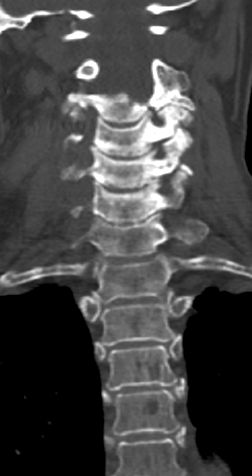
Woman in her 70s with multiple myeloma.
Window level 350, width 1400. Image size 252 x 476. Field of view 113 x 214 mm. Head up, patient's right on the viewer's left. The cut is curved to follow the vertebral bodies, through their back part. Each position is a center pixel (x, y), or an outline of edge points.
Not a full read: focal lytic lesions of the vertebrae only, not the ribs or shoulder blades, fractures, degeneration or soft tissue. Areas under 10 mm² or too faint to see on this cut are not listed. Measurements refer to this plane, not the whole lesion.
Spine CT, coronal reformat, standard (polyenergetic) image; low-dose, no contrast.
Vertebrae in view: C1 to T5.
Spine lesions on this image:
[{"label": "osteolytic lesion", "size": "0.4 x 0.3 cm", "location": "center (155, 265)"},
{"label": "osteolytic lesion", "size": "0.7 x 0.4 cm", "location": "center (153, 370)"},
{"label": "osteolytic lesion", "size": "0.7 x 0.5 cm", "location": "center (150, 407)"}]